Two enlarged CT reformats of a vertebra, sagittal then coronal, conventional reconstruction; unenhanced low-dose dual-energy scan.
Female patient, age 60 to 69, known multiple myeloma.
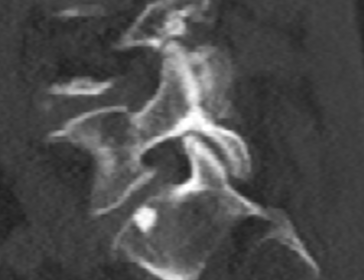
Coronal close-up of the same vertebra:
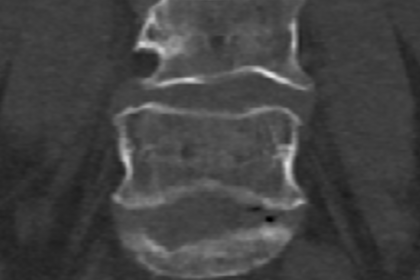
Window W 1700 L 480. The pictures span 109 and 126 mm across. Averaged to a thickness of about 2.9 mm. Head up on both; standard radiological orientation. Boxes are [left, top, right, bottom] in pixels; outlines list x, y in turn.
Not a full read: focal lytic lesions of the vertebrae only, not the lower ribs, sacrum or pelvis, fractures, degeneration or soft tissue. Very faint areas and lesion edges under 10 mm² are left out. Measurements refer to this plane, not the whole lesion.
Lumbar spine.
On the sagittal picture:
10 mm focal lytic lesion, outline [110, 112, 120, 112, 126, 120, 126, 140, 122, 143, 101, 132, 102, 118]; mean about 60 HU.
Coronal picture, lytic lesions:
9 mm focal lytic lesion, outline [280, 32, 288, 34, 288, 53, 282, 59, 275, 59, 272, 55, 276, 46, 273, 36].
10 mm focal lytic lesion, outline [130, 114, 141, 115, 138, 121, 138, 133, 141, 137, 139, 145, 133, 144, 126, 133, 126, 117].
8 mm focal lytic lesion, outline [137, 162, 146, 163, 151, 171, 151, 179, 143, 187, 136, 184, 133, 176].
6 mm focal lytic lesion, at [181, 142, 195, 159].
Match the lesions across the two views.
Sagittal [101, 112, 126, 143] matches coronal [126, 114, 141, 145]; AP 8 mm, transverse 5 mm, craniocaudal 9 mm.